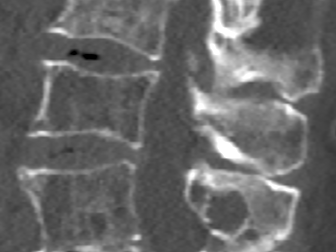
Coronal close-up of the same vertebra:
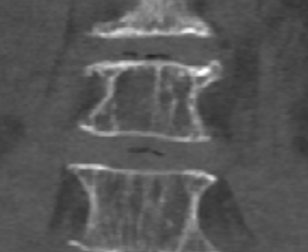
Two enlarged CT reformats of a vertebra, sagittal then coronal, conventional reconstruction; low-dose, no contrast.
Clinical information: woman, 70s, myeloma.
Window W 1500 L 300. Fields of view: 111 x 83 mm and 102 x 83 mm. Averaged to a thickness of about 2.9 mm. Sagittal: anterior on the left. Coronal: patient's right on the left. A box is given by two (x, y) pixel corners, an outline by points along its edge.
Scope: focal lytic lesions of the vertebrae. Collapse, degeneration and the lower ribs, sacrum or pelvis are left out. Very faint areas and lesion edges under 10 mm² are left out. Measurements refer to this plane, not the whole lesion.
Lumbar spine.
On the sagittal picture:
2.2 x 1.5 cm focal osteolytic lesion, in 3 parts (size of the first), (49, 71)-(99, 130), (123, 76)-(146, 139) and (81, 112)-(113, 126).
2.3 x 1.0 cm focal osteolytic lesion, in 3 parts (size of the first), (41, 175)-(70, 245), (79, 212)-(105, 237) and (112, 186)-(125, 217).
0.5 x 0.4 cm focal osteolytic lesion, at (191, 188)-(202, 201).
1.3 x 1.2 cm focal osteolytic lesion, at (208, 195)-(247, 230).
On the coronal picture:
2.3 x 1.5 cm focal osteolytic lesion, in 2 parts (size of the first), (113, 69)-(159, 130) and (160, 70)-(189, 134).
2.1 x 1.3 cm focal osteolytic lesion, in 3 parts (size of the first), (104, 179)-(142, 241), (159, 175)-(189, 242) and (149, 180)-(162, 198).